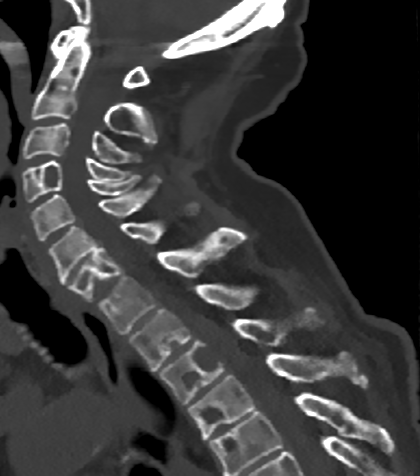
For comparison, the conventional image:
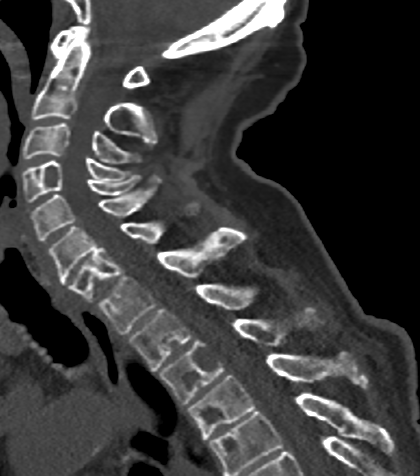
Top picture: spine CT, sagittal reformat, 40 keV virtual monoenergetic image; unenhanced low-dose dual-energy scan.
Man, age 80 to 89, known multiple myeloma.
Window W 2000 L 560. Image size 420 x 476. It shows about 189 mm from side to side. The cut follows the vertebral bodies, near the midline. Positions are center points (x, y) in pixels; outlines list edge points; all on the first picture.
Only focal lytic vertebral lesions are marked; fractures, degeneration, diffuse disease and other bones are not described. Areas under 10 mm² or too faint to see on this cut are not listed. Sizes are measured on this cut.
Vertebrae in view: C1 to T6.
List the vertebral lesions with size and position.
Focal osteolytic lesion, 0.8 x 0.3 cm, at center (51, 87).
Focal osteolytic lesion, 0.8 x 0.6 cm, at center (123, 121).
Focal osteolytic lesion, 1.0 x 0.6 cm, at center (51, 176).
Focal osteolytic lesion, 0.4 x 0.3 cm, at center (65, 262).
Focal osteolytic lesion, 0.9 x 0.4 cm, seen as 2 separate areas, of which the first was measured, center (83, 280) and center (107, 268).
Focal osteolytic lesion, 0.4 x 0.3 cm, at center (154, 354).
Focal osteolytic lesion, 0.9 x 0.7 cm, at center (190, 380).
Focal osteolytic lesion, 1.3 x 1.0 cm, at center (204, 359).
Focal osteolytic lesion, 1.0 x 0.8 cm, at center (212, 415).
Focal osteolytic lesion, 0.6 x 0.5 cm, at center (230, 444).
Focal osteolytic lesion, 0.8 x 0.5 cm, at center (288, 464).